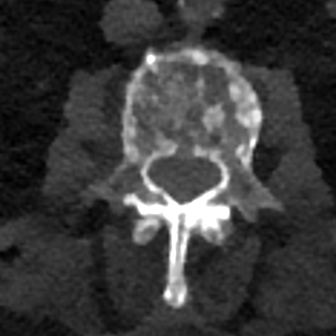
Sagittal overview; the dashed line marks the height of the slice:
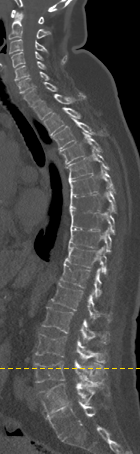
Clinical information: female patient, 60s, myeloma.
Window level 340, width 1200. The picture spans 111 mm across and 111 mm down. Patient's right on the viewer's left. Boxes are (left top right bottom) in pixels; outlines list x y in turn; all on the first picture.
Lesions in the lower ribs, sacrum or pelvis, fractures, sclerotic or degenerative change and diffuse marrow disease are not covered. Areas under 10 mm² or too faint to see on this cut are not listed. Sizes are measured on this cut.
Top picture: transverse CT image centered on the spine, 40 keV virtual monoenergetic image; non-contrast, dual-layer spectral CT.
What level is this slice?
Levels in the slice: L2 and L3.
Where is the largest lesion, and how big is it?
Lytic lesion, 26 by 12 mm, outline (176 62 194 64 199 67 208 64 223 69 229 81 226 94 234 105 230 121 227 120 222 101 209 104 204 100 207 90 204 77 199 75 192 85 184 83 181 74 173 68).
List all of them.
Lytic lesion, 26 by 12 mm, outline (176 62 194 64 199 67 208 64 223 69 229 81 226 94 234 105 230 121 227 120 222 101 209 104 204 100 207 90 204 77 199 75 192 85 184 83 181 74 173 68).
Lytic lesion, 6 by 4 mm, at (208 129 220 144).